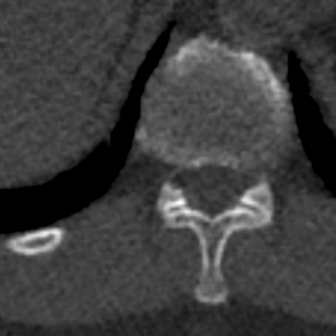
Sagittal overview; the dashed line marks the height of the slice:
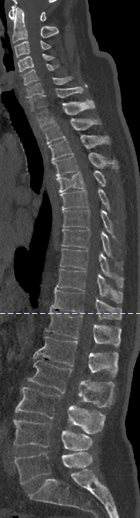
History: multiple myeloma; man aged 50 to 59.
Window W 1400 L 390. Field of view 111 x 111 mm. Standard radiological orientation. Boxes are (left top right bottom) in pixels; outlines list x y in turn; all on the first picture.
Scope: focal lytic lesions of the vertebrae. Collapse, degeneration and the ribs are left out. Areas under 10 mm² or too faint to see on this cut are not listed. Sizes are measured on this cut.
First image: axial CT slice, enlarged on the vertebra, conventional reconstruction; low-dose technique without contrast.
The slice cuts parts of T11 and T12.
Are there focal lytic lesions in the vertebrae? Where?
No focal lytic lesion is marked on this image.